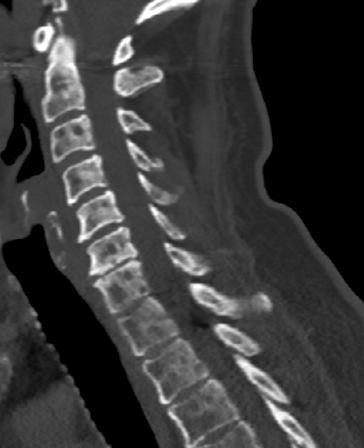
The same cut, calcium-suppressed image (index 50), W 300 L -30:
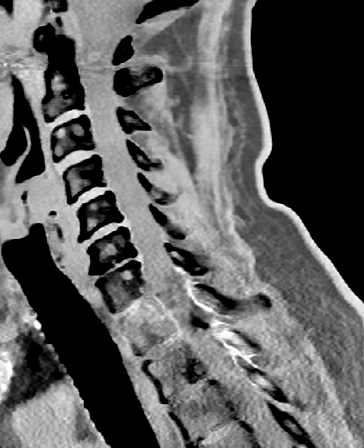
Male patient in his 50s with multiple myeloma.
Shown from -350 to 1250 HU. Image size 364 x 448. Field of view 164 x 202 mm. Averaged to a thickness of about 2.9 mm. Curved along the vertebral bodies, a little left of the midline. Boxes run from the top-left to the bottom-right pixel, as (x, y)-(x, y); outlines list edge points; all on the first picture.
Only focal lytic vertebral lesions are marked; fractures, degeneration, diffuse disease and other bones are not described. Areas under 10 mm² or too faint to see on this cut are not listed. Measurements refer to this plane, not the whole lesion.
First image: sagittal reconstruction of a spine CT, conventional reconstruction; low-dose technique without contrast.
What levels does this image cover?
The image shows C1 to T4.
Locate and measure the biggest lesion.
Focal osteolytic lesion, 18 by 12 mm, seen as 2 separate areas, of which the first was measured, outline (205, 412) (212, 412) (218, 415) (218, 419) (216, 419) (205, 432) (200, 433) (195, 439) (190, 440) (190, 433) (179, 416) (182, 414) (188, 416) (201, 416) and (188, 400)-(197, 407); attenuation near 70 HU.
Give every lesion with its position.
Focal osteolytic lesion, 7 by 5 mm, at (52, 76)-(63, 91).
Focal osteolytic lesion, 6 by 4 mm, at (73, 124)-(82, 134).
Focal osteolytic lesion, 10 by 5 mm, at (68, 169)-(79, 190).
Focal osteolytic lesion, 7 by 4 mm, at (101, 244)-(115, 255).
Focal osteolytic lesion, 9 by 6 mm, at (110, 284)-(127, 302).
Focal osteolytic lesion, 10 by 5 mm, at (124, 320)-(140, 339).
Focal osteolytic lesion, 8 by 4 mm, at (148, 327)-(164, 335).
Focal osteolytic lesion, 7 by 6 mm, seen as 2 separate areas, of which the first was measured, (150, 360)-(163, 375) and (162, 383)-(170, 395).
Focal osteolytic lesion, 18 by 12 mm, seen as 2 separate areas, of which the first was measured, outline (205, 412) (212, 412) (218, 415) (218, 419) (216, 419) (205, 432) (200, 433) (195, 439) (190, 440) (190, 433) (179, 416) (182, 414) (188, 416) (201, 416) and (188, 400)-(197, 407); attenuation near 70 HU.